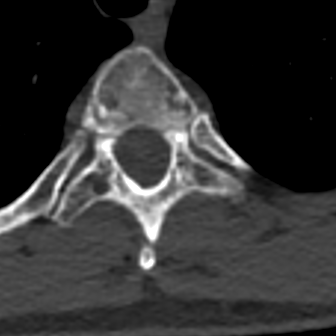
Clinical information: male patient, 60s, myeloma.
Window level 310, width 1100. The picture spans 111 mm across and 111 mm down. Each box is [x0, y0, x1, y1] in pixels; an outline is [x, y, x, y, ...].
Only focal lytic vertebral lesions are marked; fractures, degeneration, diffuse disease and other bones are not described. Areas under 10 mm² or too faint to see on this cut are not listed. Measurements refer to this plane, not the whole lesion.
Transverse CT image centered on the spine, standard (polyenergetic) image; low-dose technique without contrast.
Region: thoracic spine.
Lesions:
Focal osteolytic lesion, 0.6 x 0.5 cm, at [102, 94, 119, 108].
Focal osteolytic lesion, 0.5 x 0.4 cm, at [93, 180, 104, 191].